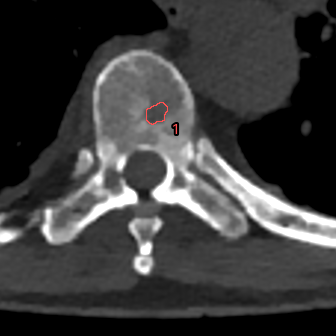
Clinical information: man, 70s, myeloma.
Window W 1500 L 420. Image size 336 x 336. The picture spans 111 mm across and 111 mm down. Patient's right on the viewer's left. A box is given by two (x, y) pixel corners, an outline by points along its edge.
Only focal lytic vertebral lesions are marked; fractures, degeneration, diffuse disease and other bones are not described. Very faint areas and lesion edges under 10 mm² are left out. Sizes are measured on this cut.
Axial CT of the spine, zoomed in, monoenergetic 40 keV image; low-dose technique without contrast.
Region: thoracic spine.
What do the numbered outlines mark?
1. 0.8 x 0.5 cm focal lytic lesion, at (147, 103)-(166, 123).